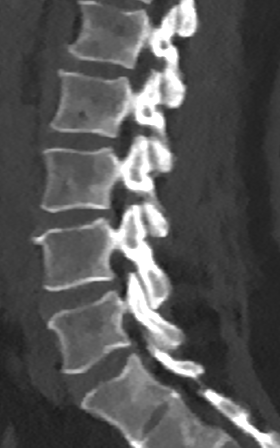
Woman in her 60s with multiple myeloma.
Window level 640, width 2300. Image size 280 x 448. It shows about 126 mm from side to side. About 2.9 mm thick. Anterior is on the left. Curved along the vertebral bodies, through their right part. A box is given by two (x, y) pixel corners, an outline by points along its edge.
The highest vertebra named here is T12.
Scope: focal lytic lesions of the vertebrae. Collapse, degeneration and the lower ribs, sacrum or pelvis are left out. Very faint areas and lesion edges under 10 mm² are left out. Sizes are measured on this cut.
Sagittal CT reformat of the spine, monoenergetic 40 keV image; low-dose, no contrast.
The image shows T12 to L5.
Findings:
No lytic lesion is recorded on this cut.